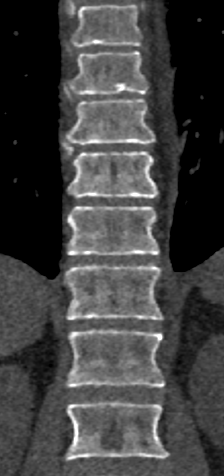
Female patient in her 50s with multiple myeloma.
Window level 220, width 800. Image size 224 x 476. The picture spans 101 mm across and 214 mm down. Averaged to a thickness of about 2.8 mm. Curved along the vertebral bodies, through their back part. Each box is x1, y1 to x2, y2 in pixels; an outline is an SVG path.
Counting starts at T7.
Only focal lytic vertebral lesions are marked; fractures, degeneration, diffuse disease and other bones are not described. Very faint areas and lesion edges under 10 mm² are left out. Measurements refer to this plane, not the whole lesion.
Coronal reconstruction of a spine CT, conventional image; unenhanced low-dose dual-energy scan.
Vertebrae in view: T7 to L2.
Vertebrae:
T7: x1=72 y1=5 x2=142 y2=46; T8: x1=70 y1=52 x2=148 y2=93; T9: x1=68 y1=99 x2=155 y2=145; T10: x1=68 y1=152 x2=157 y2=196; T11: x1=68 y1=207 x2=159 y2=254; T12: x1=65 y1=265 x2=163 y2=320; L1: x1=68 y1=329 x2=165 y2=387; L2: x1=66 y1=402 x2=169 y2=458
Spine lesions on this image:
| Finding | Size | Location |
|---|---|---|
| focal osteolytic lesion | 1.2 x 1.0 cm, about 50 HU inside | x1=101 y1=426 x2=122 y2=450 |
| focal osteolytic lesion | 0.8 x 0.5 cm | x1=132 y1=417 x2=149 y2=429 |